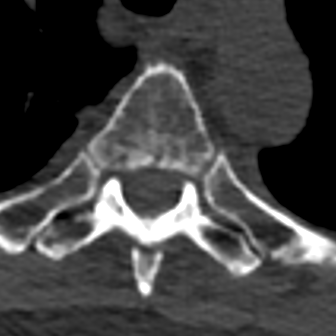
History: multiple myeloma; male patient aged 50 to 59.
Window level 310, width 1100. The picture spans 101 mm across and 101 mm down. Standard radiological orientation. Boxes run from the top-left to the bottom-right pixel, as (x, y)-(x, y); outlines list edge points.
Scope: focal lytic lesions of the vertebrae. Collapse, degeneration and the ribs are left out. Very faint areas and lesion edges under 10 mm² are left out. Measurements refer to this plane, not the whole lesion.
Axial CT slice, enlarged on the vertebra, standard (polyenergetic) image; non-contrast, dual-layer spectral CT.
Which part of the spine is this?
Thoracic spine.
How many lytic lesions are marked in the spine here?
One focal lytic lesion.
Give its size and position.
- 28 x 22 mm focal lytic lesion, outline (155, 77) (168, 77) (169, 87) (179, 104) (193, 111) (194, 130) (204, 139) (203, 151) (187, 151) (187, 136) (161, 132) (160, 116) (155, 107) (160, 94) (156, 91) (147, 97) (146, 129) (132, 130) (123, 142) (116, 141) (114, 134) (125, 116) (132, 94).